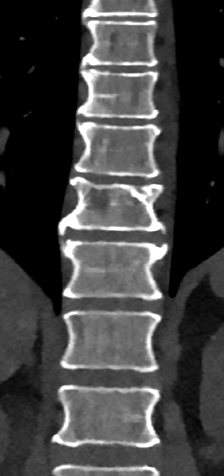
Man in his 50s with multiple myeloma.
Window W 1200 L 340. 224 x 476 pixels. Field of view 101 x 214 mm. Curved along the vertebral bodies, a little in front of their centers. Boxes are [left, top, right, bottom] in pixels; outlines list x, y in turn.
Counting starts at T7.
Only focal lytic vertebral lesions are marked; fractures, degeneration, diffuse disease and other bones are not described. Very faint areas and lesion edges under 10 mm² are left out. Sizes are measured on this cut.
Spine CT, coronal reformat, monoenergetic 40 keV image; non-contrast, dual-layer spectral CT.
The image shows T7 to L3.
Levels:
T7: [84, 0, 157, 15]
T8: [83, 21, 156, 65]
T9: [78, 69, 158, 117]
T10: [74, 124, 160, 176]
T11: [60, 178, 162, 231]
T12: [63, 242, 166, 298]
L1: [60, 311, 160, 371]
L2: [52, 386, 159, 446]
L3: [54, 465, 158, 475]
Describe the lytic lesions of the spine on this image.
| Finding | Size | Location |
|---|---|---|
| focal osteolytic lesion | 10 x 6 mm | [110, 31, 123, 53] |
| focal osteolytic lesion | 8 x 5 mm | [136, 31, 146, 45] |
| focal osteolytic lesion | 12 x 6 mm | [130, 81, 146, 105] |
| focal osteolytic lesion | 12 x 10 mm | outline [91, 188, 105, 190, 106, 192, 108, 198, 107, 206, 102, 211, 98, 208, 93, 209, 88, 206, 90, 202, 87, 197] |